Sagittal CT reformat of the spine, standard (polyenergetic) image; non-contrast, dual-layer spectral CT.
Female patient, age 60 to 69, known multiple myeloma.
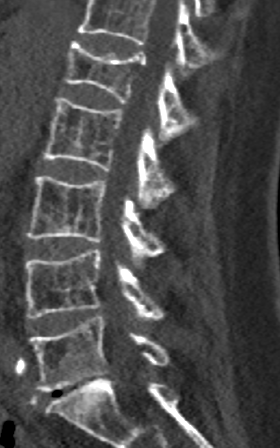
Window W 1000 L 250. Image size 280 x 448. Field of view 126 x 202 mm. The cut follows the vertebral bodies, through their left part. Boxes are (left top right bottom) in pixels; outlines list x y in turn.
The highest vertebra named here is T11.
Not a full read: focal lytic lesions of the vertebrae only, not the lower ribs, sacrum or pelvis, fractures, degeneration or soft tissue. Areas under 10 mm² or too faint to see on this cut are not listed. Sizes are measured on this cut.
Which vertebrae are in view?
The image shows T11 to L5.
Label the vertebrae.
T11: (193 0 214 15)
T12: (78 0 216 72)
L1: (65 43 192 140)
L2: (44 97 173 208)
L3: (26 177 162 264)
L4: (25 251 164 318)
L5: (30 317 168 392)
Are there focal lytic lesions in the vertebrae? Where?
- Partly shown focal osteolytic lesion, in 2 parts, (89 0 109 27) and (109 17 121 25).
- 8 x 6 mm focal osteolytic lesion, at (76 60 90 74).
- 16 x 5 mm focal osteolytic lesion, in 3 parts (size of the first), (83 120 95 155), (64 108 79 127) and (98 145 108 163).
- 23 x 16 mm focal osteolytic lesion, in 3 parts (size of the first), (41 181 77 225), (82 198 93 216) and (35 220 45 233).
- 20 x 14 mm focal osteolytic lesion, in 2 parts (size of the first), (33 266 64 309) and (82 291 93 304).
- 15 x 9 mm focal osteolytic lesion, at (44 340 66 368).